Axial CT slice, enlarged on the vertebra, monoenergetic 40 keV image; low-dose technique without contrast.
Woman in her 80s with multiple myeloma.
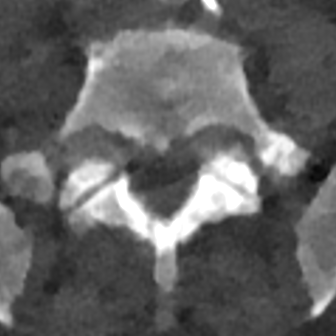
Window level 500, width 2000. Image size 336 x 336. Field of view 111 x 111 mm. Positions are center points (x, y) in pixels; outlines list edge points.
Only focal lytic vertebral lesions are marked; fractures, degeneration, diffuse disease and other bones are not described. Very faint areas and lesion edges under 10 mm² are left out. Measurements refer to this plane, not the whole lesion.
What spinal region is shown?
Region: lumbar spine.
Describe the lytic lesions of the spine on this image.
No focal lytic lesion is marked on this image.